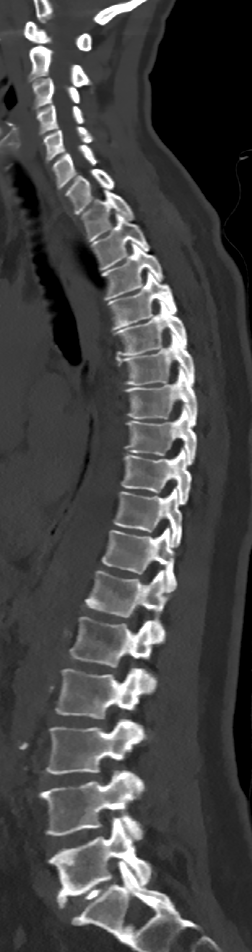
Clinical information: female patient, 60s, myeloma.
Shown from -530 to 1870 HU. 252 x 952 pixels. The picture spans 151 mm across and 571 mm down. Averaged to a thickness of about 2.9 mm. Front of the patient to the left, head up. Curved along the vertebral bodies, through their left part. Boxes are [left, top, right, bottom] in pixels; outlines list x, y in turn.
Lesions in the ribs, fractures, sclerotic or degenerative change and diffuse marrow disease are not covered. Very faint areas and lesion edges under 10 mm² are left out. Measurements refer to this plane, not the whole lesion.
Sagittal CT reformat of the spine, virtual monoenergetic reconstruction at 40 keV; non-contrast, dual-layer spectral CT.
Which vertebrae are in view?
The image shows C1 to L5.
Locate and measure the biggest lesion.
Osteolytic lesion, 11 x 9 mm, seen as 2 separate areas, of which the first was measured, [96, 628, 113, 643] and [86, 623, 93, 633].